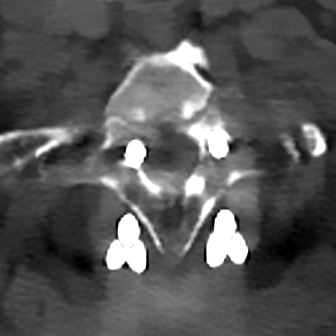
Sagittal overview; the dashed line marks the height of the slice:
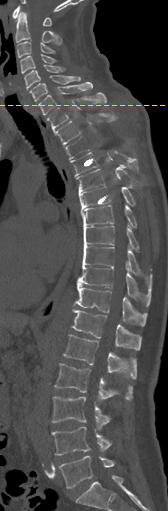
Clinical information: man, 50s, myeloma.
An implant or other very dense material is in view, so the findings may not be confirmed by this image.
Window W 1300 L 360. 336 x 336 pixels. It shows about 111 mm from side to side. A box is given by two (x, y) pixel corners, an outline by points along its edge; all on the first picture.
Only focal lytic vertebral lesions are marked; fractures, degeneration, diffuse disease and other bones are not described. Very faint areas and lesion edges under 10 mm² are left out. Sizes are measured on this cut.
First image: axial CT of the spine, zoomed in, virtual monoenergetic reconstruction at 40 keV; low-dose technique without contrast.
Levels in the slice: C7 and T1.
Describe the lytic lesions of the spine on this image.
No focal lytic lesion is marked on this image.